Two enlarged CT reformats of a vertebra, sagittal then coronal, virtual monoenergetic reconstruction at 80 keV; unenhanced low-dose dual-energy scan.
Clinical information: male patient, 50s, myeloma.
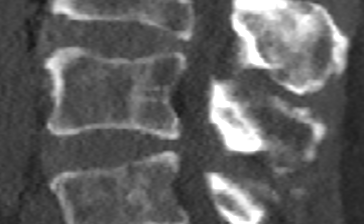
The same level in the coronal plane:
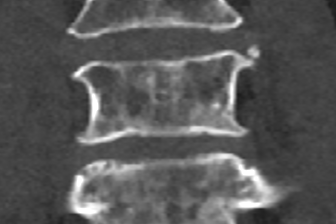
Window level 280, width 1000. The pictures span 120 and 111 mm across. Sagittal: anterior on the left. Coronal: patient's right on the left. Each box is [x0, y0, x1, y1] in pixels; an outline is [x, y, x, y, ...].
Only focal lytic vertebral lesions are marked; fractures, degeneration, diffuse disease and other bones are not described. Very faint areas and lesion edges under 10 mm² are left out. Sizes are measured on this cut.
Region: lumbar spine.
The pictures are centered on L4. Also in view: L3 and L5.
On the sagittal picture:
Partly visible osteolytic lesion, outline [90, 0, 139, 1, 129, 5, 127, 9, 121, 8, 127, 5, 120, 3, 116, 12, 112, 13, 108, 5, 98, 8, 95, 3, 88, 2]. 26 x 14 mm osteolytic lesion, seen as 3 separate areas, of which the first was measured, outline [114, 69, 125, 73, 133, 81, 122, 109, 115, 106, 103, 106, 97, 110, 90, 106, 79, 108, 79, 115, 87, 122, 84, 124, 74, 124, 68, 115, 62, 114, 66, 85, 71, 84, 84, 91, 89, 89, 105, 91, 108, 89, 105, 78, 110, 76, 112, 74, 110, 71], [137, 58, 179, 98] and [140, 103, 168, 128]. Osteolytic lesion, 13 x 7 mm, seen as 2 separate areas, of which the first was measured, outline [74, 181, 81, 184, 79, 204, 91, 205, 95, 211, 84, 220, 79, 220, 74, 216, 74, 206, 65, 189, 66, 184] and [97, 178, 114, 192]. Partly visible osteolytic lesion, outline [157, 164, 169, 167, 173, 173, 173, 180, 165, 185, 167, 189, 157, 191, 158, 201, 166, 198, 173, 198, 176, 201, 177, 216, 173, 223, 169, 223, 168, 217, 155, 215, 156, 207, 145, 190, 151, 181, 144, 177, 141, 171].
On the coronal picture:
Partly visible osteolytic lesion, seen as 2 separate areas, [84, 0, 144, 27] and [164, 0, 207, 16]. Osteolytic lesion, 20 x 15 mm, seen as 6 separate areas, of which the first was measured, outline [226, 57, 232, 58, 229, 75, 221, 78, 224, 83, 222, 89, 226, 94, 226, 103, 222, 102, 222, 95, 217, 92, 209, 101, 201, 101, 197, 93, 190, 98, 184, 96, 185, 86, 193, 82, 193, 73, 186, 67, 188, 63, 198, 63, 203, 67, 207, 77, 214, 77, 222, 67, 219, 62], [89, 66, 118, 109], [153, 108, 189, 127], [121, 87, 149, 114], [154, 66, 170, 89] and [127, 66, 146, 77]. 7 x 4 mm osteolytic lesion, at [108, 203, 126, 217]. Osteolytic lesion, partly visible, seen as 2 separate areas, outline [192, 167, 203, 173, 195, 182, 198, 189, 210, 188, 211, 183, 219, 181, 223, 181, 223, 188, 213, 189, 203, 198, 191, 196, 182, 186, 180, 207, 186, 212, 191, 205, 197, 205, 195, 216, 185, 218, 180, 223, 170, 223, 166, 210, 168, 201, 148, 192, 151, 188, 159, 190, 167, 182, 164, 179, 156, 179, 151, 173, 159, 172, 167, 179, 171, 168, 185, 170] and [136, 212, 148, 223].